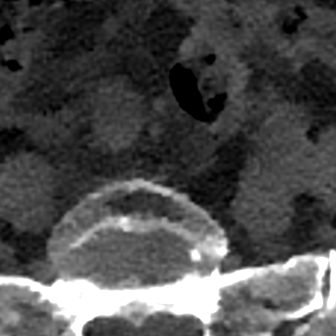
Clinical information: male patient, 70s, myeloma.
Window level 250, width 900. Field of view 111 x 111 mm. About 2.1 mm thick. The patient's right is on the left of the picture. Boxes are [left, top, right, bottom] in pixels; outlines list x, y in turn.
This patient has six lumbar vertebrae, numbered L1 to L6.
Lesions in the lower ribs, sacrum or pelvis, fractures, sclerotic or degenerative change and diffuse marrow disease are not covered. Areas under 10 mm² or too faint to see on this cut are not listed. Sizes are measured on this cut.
Axial CT of the spine, zoomed in, virtual monoenergetic reconstruction at 40 keV; low-dose, no contrast.
Region: lumbar spine.
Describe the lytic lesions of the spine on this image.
Lytic lesion, 25 by 9 mm, at [109, 190, 181, 219].
In all, one lytic lesion on this image.